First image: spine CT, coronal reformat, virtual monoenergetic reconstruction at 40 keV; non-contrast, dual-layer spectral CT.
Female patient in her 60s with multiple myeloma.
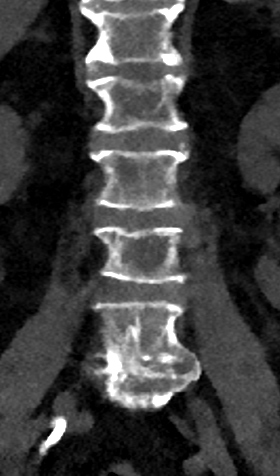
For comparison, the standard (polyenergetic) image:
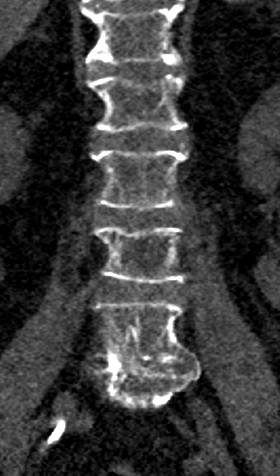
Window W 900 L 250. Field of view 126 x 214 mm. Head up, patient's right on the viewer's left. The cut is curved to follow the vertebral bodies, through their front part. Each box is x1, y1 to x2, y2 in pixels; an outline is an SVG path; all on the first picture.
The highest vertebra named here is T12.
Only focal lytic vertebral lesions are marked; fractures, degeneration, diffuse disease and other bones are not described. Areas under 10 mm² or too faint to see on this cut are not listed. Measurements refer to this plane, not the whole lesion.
Vertebrae in view: T12 to L5.
Vertebrae:
T12: x1=82 y1=7 x2=181 y2=64
L1: x1=88 y1=75 x2=186 y2=131
L2: x1=92 y1=151 x2=186 y2=209
L3: x1=95 y1=228 x2=184 y2=282
L4: x1=95 y1=303 x2=198 y2=379
L5: x1=96 y1=366 x2=184 y2=410
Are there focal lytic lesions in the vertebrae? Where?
| Finding | Size | Location |
|---|---|---|
| lytic lesion | 2.3 x 1.6 cm | outline M150 235L167 236L169 246L163 262L153 271L145 272L132 261H124V252L128 249L129 244L136 239Z |
| lytic lesion | 1.0 x 0.5 cm | seen as 2 separate areas, of which the first was measured, x1=142 y1=326 x2=156 y2=344 and x1=145 y1=309 x2=156 y2=316 |